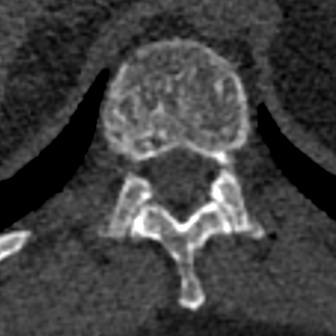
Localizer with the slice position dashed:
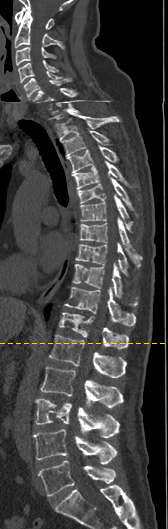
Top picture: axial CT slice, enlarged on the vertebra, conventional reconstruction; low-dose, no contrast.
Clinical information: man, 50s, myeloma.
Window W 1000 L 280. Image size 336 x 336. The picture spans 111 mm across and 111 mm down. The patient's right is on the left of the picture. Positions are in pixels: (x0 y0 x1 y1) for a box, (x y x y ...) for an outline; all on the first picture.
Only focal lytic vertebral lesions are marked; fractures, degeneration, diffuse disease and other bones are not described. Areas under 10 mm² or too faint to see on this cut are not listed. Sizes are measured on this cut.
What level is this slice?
The slice cuts parts of T12 and L1.
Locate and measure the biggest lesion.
- Lytic lesion, 8 by 5 mm, at (202 113 222 131).